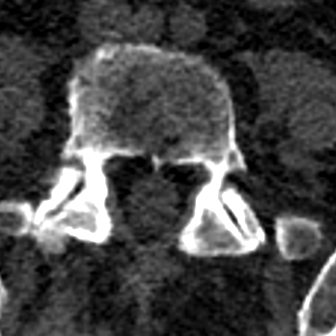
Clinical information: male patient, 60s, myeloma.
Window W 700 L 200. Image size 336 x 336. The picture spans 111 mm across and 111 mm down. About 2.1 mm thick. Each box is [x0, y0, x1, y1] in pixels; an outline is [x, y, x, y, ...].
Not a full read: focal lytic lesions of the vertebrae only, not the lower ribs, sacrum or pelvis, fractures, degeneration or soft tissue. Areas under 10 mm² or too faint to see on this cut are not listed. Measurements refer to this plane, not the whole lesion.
Axial CT slice, enlarged on the vertebra, conventional reconstruction; low-dose technique without contrast.
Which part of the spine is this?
The slice lies in the lumbar spine.
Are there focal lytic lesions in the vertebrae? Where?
No lytic lesion is recorded on this cut.